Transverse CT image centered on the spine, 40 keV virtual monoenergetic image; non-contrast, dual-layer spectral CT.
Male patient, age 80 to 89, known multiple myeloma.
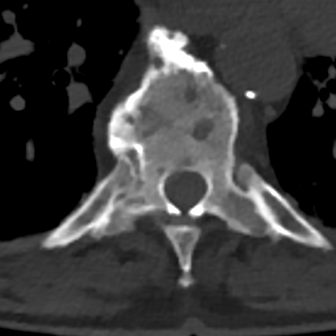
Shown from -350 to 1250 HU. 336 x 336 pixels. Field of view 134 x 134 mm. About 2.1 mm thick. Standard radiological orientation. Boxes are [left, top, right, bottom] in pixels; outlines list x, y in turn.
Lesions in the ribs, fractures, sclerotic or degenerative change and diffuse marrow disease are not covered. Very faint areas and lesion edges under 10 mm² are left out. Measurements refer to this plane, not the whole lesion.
Region: thoracic spine.
The vertebra's cross-section is at [99, 30, 271, 234].
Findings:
7 mm lytic lesion, at [184, 89, 200, 102]. Lytic lesion, 10 mm, at [191, 120, 214, 139].
Total: two lytic lesions. Largest: 10 mm.